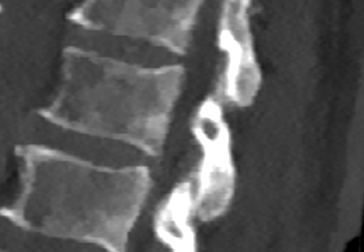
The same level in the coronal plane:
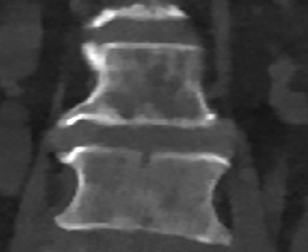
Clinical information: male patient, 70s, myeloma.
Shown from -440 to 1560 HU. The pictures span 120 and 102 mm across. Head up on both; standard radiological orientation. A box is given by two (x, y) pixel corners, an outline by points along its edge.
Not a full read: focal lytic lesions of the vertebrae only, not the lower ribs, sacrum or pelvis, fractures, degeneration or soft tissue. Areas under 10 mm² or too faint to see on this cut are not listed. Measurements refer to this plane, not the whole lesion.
Sagittal and coronal CT close-ups of one vertebra, virtual monoenergetic reconstruction at 40 keV; low-dose, no contrast.
Thoracic and lumbar spine.
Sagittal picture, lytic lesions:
Osteolytic lesion, 11 mm, in 3 parts (size of the first), (71, 57)-(103, 85), (60, 101)-(79, 120) and (66, 82)-(81, 94).
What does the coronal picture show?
22 mm osteolytic lesion, outline (161, 62) (166, 67) (163, 78) (166, 81) (179, 80) (181, 82) (181, 87) (174, 94) (175, 98) (178, 101) (192, 96) (196, 99) (198, 113) (192, 118) (162, 116) (151, 102) (145, 100) (146, 73).